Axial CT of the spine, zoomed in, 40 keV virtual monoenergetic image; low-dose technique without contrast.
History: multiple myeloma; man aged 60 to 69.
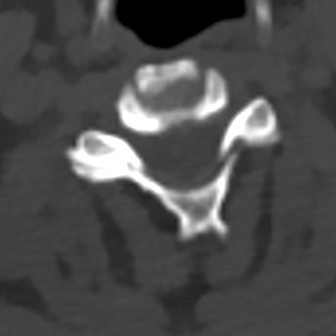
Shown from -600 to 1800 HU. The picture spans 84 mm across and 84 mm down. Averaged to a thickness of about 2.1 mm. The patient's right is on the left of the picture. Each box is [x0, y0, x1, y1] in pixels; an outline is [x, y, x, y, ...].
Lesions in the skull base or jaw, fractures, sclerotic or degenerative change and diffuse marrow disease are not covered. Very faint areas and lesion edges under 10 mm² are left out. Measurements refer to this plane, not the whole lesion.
The slice lies in the cervical spine.
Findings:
No focal lytic lesion is marked on this image.